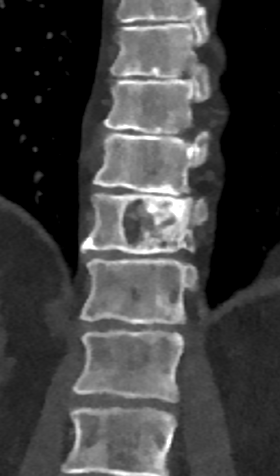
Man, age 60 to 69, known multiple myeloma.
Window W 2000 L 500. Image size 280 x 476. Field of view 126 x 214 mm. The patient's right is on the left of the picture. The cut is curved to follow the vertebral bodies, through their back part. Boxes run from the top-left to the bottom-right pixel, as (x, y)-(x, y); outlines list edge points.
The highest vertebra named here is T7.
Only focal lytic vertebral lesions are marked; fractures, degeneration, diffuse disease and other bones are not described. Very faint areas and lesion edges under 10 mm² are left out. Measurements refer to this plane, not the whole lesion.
Spine CT, coronal reformat, 40 keV virtual monoenergetic image; low-dose, no contrast.
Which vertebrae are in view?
Levels shown: T7 to L2.
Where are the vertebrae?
T7: (115, 0)-(198, 21)
T8: (110, 25)-(196, 77)
T9: (104, 79)-(192, 132)
T10: (93, 133)-(192, 194)
T11: (80, 194)-(194, 253)
T12: (80, 258)-(194, 323)
L1: (73, 331)-(183, 402)
L2: (63, 407)-(176, 475)
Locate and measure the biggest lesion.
Focal osteolytic lesion, 21 x 9 mm, outline (136, 199) (142, 200) (141, 206) (138, 208) (140, 218) (133, 213) (129, 215) (134, 220) (141, 221) (138, 234) (141, 240) (129, 243) (123, 225) (123, 215) (128, 205).
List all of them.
Focal osteolytic lesion, 21 x 9 mm, outline (136, 199) (142, 200) (141, 206) (138, 208) (140, 218) (133, 213) (129, 215) (134, 220) (141, 221) (138, 234) (141, 240) (129, 243) (123, 225) (123, 215) (128, 205).
Focal osteolytic lesion, 6 x 3 mm, at (171, 289)-(177, 301).